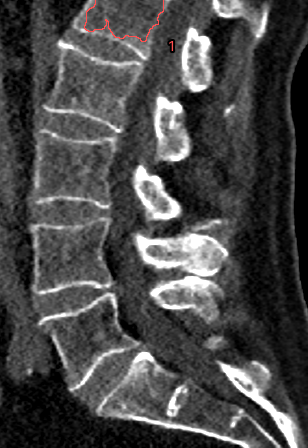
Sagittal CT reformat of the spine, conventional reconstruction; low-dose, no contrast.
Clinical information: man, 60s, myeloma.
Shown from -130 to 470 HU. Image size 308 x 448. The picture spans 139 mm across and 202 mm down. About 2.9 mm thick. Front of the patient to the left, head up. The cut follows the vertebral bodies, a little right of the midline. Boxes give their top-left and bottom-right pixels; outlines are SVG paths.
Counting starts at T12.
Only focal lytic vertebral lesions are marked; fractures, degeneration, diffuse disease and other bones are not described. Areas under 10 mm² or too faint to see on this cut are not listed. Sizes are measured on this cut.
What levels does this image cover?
Levels shown: T12 to L5.
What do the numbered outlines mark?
1. Partly shown osteolytic lesion, outline M96 0H162V10L157 14V23L148 29L144 40L136 35L125 34L120 37L113 33L106 18L101 28L89 30L85 27L87 12L95 6Z.